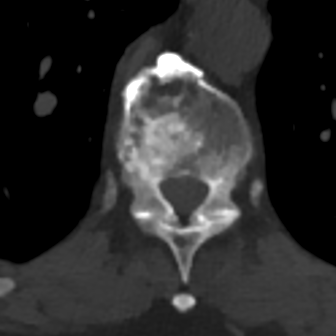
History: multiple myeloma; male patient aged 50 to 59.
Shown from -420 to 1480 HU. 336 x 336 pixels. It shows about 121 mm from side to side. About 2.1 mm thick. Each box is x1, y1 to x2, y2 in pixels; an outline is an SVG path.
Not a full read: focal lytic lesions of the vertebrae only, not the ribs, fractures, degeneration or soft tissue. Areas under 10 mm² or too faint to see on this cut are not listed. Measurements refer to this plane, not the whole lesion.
Axial CT of the spine, zoomed in, 40 keV virtual monoenergetic image; non-contrast, dual-layer spectral CT.
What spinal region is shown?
Region: thoracic spine.
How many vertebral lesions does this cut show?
Two focal lytic lesions.
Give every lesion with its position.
16 by 8 mm focal lytic lesion, in 2 parts (size of the first), outline M177 80L183 81L177 95L166 93L156 95L153 98V103L145 106L149 89L154 81L158 85H166Z and x1=187 y1=83 x2=197 y2=98.
4 by 3 mm focal lytic lesion, at x1=211 y1=102 x2=218 y2=111.